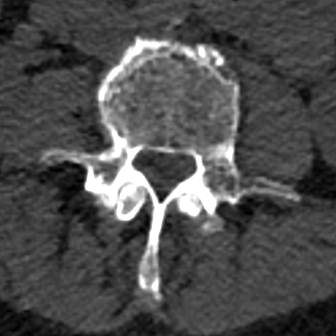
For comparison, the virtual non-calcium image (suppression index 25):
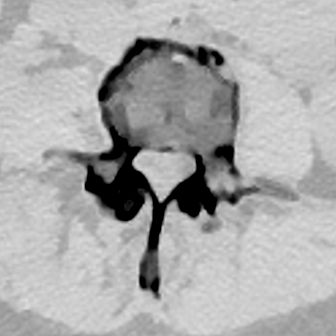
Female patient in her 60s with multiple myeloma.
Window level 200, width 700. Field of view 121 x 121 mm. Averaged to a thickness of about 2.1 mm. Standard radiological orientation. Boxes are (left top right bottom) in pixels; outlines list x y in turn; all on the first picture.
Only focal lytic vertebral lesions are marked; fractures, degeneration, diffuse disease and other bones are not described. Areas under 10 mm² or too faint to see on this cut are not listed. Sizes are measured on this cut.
First image: spine CT, axial close-up, standard (polyenergetic) image; low-dose, no contrast.
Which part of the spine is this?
Lumbar spine.
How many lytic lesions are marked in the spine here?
One focal osteolytic lesion.
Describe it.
5 x 3 mm focal osteolytic lesion, at (172 55 184 62).